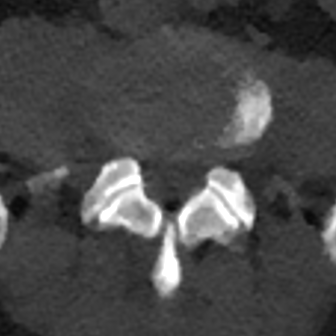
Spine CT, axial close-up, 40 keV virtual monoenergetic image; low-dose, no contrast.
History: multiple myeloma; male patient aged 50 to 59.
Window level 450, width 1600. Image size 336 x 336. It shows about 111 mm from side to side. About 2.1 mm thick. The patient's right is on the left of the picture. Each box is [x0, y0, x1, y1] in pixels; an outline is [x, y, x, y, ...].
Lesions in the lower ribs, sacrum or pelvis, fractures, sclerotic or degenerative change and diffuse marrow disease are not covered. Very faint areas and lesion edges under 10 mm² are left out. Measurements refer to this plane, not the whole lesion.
The slice lies in the lumbar spine.
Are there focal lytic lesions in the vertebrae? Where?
No focal lytic lesion is marked on this image.